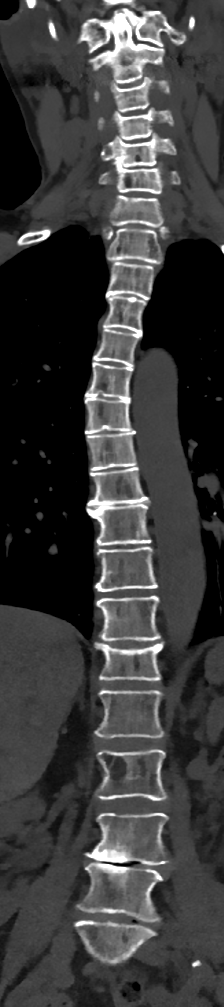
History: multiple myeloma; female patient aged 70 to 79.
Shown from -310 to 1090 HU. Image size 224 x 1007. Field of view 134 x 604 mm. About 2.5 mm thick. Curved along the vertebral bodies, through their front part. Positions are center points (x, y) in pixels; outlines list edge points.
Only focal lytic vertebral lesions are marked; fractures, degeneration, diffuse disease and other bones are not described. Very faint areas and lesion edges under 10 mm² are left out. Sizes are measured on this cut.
Coronal reconstruction of a spine CT, virtual monoenergetic reconstruction at 40 keV; unenhanced low-dose dual-energy scan.
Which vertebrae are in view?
The image shows C1 to L5.
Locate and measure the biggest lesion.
2.1 x 1.2 cm focal osteolytic lesion, in 2 parts (size of the first), center (115, 771) and center (142, 767).
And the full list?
0.7 x 0.5 cm focal osteolytic lesion, at center (125, 61).
0.4 x 0.3 cm focal osteolytic lesion, at center (137, 158).
0.9 x 0.6 cm focal osteolytic lesion, at center (127, 180).
0.4 x 0.3 cm focal osteolytic lesion, at center (119, 248).
1.4 x 0.6 cm focal osteolytic lesion, at center (153, 246).
0.5 x 0.4 cm focal osteolytic lesion, in 2 parts (size of the first), center (127, 271) and center (137, 272).
0.9 x 0.3 cm focal osteolytic lesion, at center (120, 314).
0.7 x 0.5 cm focal osteolytic lesion, at center (101, 386).
0.8 x 0.4 cm focal osteolytic lesion, at center (100, 410).
1.2 x 0.6 cm focal osteolytic lesion, at center (110, 449).
1.5 x 1.0 cm focal osteolytic lesion, at center (123, 486).
1.6 x 0.7 cm focal osteolytic lesion, at center (117, 572).
1.3 x 0.6 cm focal osteolytic lesion, at center (145, 612).
0.9 x 0.4 cm focal osteolytic lesion, at center (136, 663).
0.5 x 0.3 cm focal osteolytic lesion, at center (148, 708).
2.1 x 1.2 cm focal osteolytic lesion, in 2 parts (size of the first), center (115, 771) and center (142, 767).
0.7 x 0.3 cm focal osteolytic lesion, at center (152, 779).